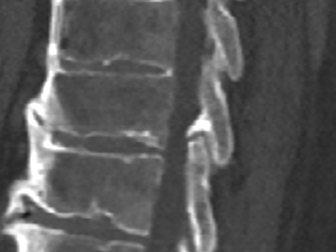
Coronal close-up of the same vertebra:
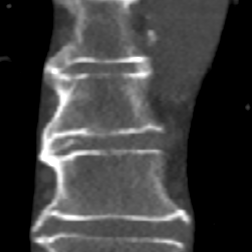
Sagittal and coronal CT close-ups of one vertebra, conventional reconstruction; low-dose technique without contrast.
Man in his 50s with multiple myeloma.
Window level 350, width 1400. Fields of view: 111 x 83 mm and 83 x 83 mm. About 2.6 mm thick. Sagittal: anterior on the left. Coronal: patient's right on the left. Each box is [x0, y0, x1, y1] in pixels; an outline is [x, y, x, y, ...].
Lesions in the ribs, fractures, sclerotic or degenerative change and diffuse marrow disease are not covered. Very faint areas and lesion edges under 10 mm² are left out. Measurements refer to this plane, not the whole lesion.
Region: thoracic spine.
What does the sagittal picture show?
Partly shown osteolytic lesion, at [60, 0, 99, 55].
17 mm osteolytic lesion, outline [60, 75, 74, 76, 80, 81, 75, 92, 75, 107, 85, 117, 84, 120, 76, 118, 58, 90, 57, 78].
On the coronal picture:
14 mm osteolytic lesion, in 2 parts (size of the first), [84, 21, 118, 56] and [91, 3, 108, 18].
16 mm osteolytic lesion, at [92, 79, 125, 119].
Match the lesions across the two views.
Sagittal [57, 75, 85, 120] matches coronal [92, 79, 125, 119]; AP 9 mm, transverse 11 mm, craniocaudal 15 mm.